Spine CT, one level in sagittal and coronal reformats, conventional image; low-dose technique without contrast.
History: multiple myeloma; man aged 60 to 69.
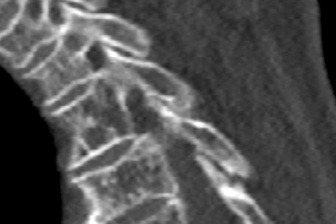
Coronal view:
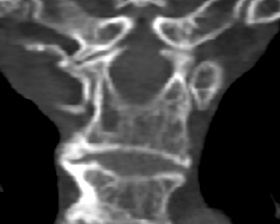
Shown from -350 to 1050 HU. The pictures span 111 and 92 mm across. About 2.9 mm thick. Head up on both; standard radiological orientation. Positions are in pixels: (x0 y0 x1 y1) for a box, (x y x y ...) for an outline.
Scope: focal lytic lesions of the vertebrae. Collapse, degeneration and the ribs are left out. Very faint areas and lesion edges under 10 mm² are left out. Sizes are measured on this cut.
Thoracic spine.
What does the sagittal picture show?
Focal lytic lesion, partly visible, at (0 39 14 50). Focal lytic lesion, partly visible, at (28 0 38 16). Focal lytic lesion, 4 x 3 mm, at (68 37 78 48). 17 x 11 mm focal lytic lesion, outline (104 84 109 85 121 112 121 120 124 123 123 132 106 124 99 116 87 114 84 111 84 102 87 99 95 101 100 106 107 104 102 86). Focal lytic lesion, 8 x 6 mm, at (84 126 104 147). 9 x 7 mm focal lytic lesion, at (116 165 137 191).
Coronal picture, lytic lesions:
Focal lytic lesion, 12 x 5 mm, at (103 92 117 129). Focal lytic lesion, 6 x 4 mm, at (133 114 149 127). Focal lytic lesion, 8 x 4 mm, seen as 2 separate areas, of which the first was measured, (121 187 134 210) and (142 199 155 218).
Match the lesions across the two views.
Sagittal (84 84 124 132) matches coronal (103 92 117 129); AP 13 mm, transverse 5 mm, craniocaudal 16 mm.